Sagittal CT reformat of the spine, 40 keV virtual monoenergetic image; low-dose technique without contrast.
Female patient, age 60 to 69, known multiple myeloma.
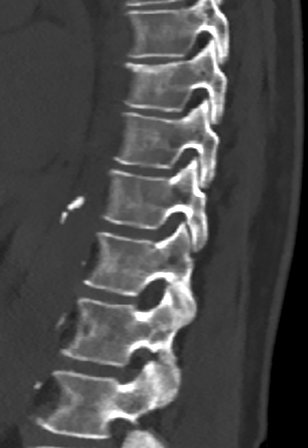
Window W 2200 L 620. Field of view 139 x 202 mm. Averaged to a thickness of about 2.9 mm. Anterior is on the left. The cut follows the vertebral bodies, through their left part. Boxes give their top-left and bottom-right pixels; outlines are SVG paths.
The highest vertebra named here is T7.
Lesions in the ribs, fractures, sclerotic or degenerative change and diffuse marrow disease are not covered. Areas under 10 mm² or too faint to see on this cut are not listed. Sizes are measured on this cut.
Levels shown: T7 to L3.
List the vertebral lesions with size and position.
Lytic lesion, 0.7 x 0.5 cm, at x1=169 y1=135 x2=182 y2=147. Lytic lesion, 0.6 x 0.3 cm, at x1=175 y1=191 x2=187 y2=200.
In all, two lytic lesions on this image.